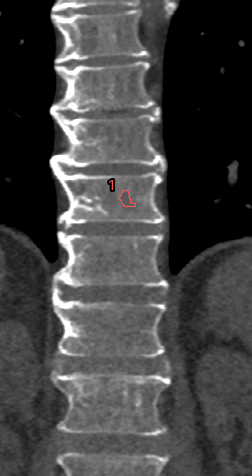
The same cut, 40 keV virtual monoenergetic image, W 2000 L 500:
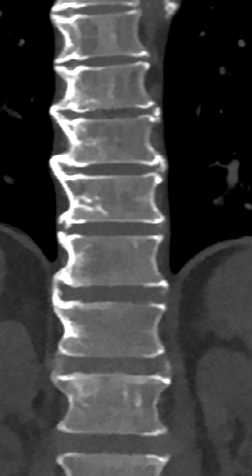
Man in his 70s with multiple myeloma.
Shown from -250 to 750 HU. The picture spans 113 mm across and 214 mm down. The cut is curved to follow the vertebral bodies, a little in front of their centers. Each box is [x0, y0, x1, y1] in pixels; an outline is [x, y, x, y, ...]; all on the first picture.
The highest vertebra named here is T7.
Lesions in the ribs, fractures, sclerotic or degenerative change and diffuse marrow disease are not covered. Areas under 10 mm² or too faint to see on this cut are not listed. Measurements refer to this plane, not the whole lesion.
Top picture: coronal CT reformat of the spine, standard (polyenergetic) image; low-dose, no contrast.
Levels shown: T7 to L3.
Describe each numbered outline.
1. 8 mm focal lytic lesion, at [120, 191, 134, 205].